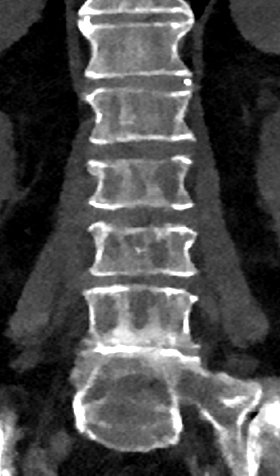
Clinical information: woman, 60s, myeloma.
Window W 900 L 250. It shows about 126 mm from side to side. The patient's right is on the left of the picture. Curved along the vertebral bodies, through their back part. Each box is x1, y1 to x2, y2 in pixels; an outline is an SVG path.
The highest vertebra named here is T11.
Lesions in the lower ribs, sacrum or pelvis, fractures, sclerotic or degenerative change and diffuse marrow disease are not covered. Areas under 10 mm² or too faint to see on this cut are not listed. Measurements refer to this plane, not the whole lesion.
Spine CT, coronal reformat, monoenergetic 40 keV image; unenhanced low-dose dual-energy scan.
Vertebrae in view: T11 to L5.
Vertebrae:
T11: x1=79 y1=0 x2=189 y2=13; T12: x1=79 y1=21 x2=189 y2=77; L1: x1=85 y1=89 x2=191 y2=143; L2: x1=89 y1=157 x2=191 y2=209; L3: x1=89 y1=224 x2=196 y2=276; L4: x1=85 y1=286 x2=195 y2=346; L5: x1=71 y1=344 x2=207 y2=414
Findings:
1.0 x 0.7 cm osteolytic lesion, at x1=162 y1=180 x2=177 y2=201.
1.2 x 0.8 cm osteolytic lesion, at x1=150 y1=240 x2=168 y2=266.
1.8 x 1.0 cm osteolytic lesion, at x1=95 y1=295 x2=117 y2=333.
1.8 x 1.3 cm osteolytic lesion, at x1=129 y1=290 x2=160 y2=327.
1.0 x 0.5 cm osteolytic lesion, at x1=142 y1=379 x2=164 y2=391.